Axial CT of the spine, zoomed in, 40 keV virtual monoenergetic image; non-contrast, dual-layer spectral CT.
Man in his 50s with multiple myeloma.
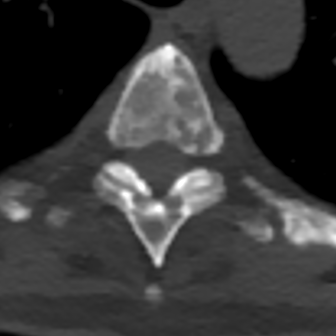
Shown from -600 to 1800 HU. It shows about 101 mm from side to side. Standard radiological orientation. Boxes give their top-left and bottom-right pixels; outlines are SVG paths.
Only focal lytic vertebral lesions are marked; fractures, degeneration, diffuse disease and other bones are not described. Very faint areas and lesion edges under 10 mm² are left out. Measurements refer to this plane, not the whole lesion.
Thoracic spine.
Spine lesions on this image:
14 x 9 mm osteolytic lesion, at x1=126 y1=73 x2=167 y2=116. 6 x 4 mm osteolytic lesion, at x1=175 y1=91 x2=193 y2=103. 7 x 3 mm osteolytic lesion, seen as 2 separate areas, of which the first was measured, x1=178 y1=121 x2=190 y2=142 and x1=195 y1=129 x2=209 y2=149.
Summary: three osteolytic lesions. The largest measures 14 x 9 mm.